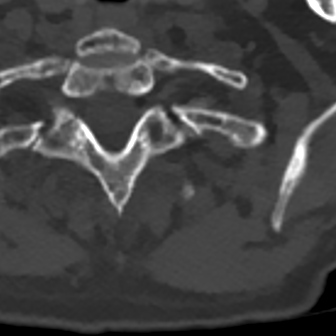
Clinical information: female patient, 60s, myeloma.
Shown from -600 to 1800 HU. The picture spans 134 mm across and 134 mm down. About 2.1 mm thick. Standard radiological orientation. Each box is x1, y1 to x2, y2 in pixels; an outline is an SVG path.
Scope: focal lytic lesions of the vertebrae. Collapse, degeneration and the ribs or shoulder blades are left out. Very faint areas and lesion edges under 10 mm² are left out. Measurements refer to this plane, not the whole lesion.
Transverse CT image centered on the spine, monoenergetic 40 keV image; low-dose, no contrast.
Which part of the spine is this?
Region: cervical and thoracic spine.
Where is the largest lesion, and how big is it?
Osteolytic lesion, 16 x 4 mm, at x1=81 y1=35 x2=118 y2=49.
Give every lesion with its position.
Osteolytic lesion, 16 x 4 mm, at x1=81 y1=35 x2=118 y2=49.
Osteolytic lesion, 7 x 4 mm, at x1=150 y1=124 x2=159 y2=140.